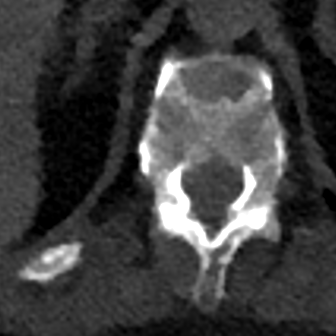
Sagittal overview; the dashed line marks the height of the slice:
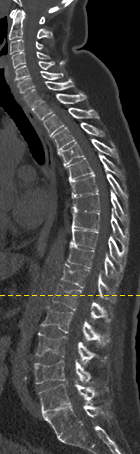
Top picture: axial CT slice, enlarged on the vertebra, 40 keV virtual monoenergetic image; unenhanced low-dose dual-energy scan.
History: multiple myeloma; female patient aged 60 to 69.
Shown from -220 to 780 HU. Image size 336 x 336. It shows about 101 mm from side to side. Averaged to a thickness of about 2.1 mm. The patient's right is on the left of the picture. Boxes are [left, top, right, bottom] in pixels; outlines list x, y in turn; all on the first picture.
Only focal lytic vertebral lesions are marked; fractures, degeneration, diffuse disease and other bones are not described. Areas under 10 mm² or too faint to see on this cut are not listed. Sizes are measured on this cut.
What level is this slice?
Levels in the slice: T11 and T12.
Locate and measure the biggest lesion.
No focal lytic lesion is marked on this image.